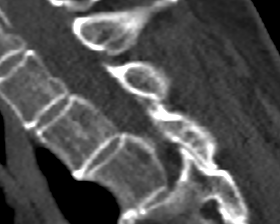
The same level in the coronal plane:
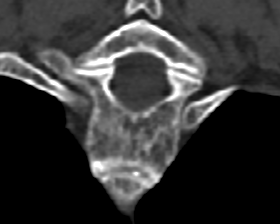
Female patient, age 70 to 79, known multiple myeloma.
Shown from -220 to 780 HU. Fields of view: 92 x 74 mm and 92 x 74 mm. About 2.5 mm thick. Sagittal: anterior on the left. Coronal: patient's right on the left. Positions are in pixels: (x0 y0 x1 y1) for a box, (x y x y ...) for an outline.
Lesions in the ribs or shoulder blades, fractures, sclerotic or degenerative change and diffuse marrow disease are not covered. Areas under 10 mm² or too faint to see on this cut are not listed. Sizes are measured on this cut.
Sagittal and coronal CT close-ups of one vertebra, standard (polyenergetic) image; unenhanced low-dose dual-energy scan.
Region: cervical and thoracic spine.
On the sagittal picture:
Lytic lesion, 0.9 x 0.6 cm, at (71 107 89 129). Lytic lesion, 0.6 x 0.4 cm, at (133 150 149 163).
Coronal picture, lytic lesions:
1.7 x 0.9 cm lytic lesion, outline (161 105 172 109 165 120 152 129 151 136 147 135 143 127 140 127 136 133 123 127 126 118 136 123 138 118 151 116). 0.9 x 0.5 cm lytic lesion, at (150 140 172 162).
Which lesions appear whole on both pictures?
Sagittal (71 107 89 129) matches coronal (123 105 172 136).